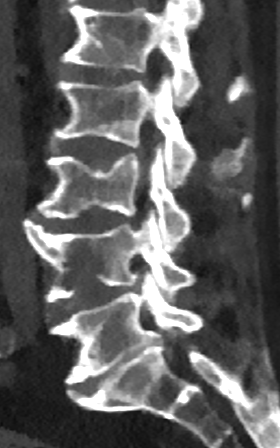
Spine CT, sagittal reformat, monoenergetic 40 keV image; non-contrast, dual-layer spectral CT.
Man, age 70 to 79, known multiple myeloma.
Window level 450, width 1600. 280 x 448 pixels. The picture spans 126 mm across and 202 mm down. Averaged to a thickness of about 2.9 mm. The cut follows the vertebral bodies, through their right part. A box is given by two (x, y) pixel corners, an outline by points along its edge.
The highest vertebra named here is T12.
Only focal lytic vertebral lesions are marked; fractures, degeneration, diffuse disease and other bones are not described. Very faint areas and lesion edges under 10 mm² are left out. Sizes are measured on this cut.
Vertebrae in view: T12 to L5.
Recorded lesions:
- Osteolytic lesion, 19 by 11 mm, at (66, 173)-(107, 198).
- Osteolytic lesion, 25 by 21 mm, outline (83, 238) (89, 239) (89, 245) (93, 249) (101, 250) (102, 256) (106, 259) (104, 270) (108, 271) (108, 274) (98, 273) (95, 276) (97, 281) (82, 290) (66, 289) (62, 285) (62, 280) (70, 269) (64, 265) (68, 261) (67, 253) (70, 244).